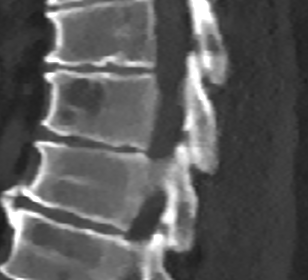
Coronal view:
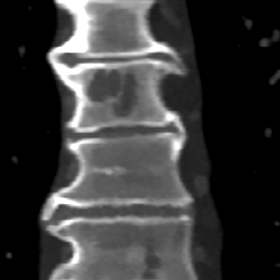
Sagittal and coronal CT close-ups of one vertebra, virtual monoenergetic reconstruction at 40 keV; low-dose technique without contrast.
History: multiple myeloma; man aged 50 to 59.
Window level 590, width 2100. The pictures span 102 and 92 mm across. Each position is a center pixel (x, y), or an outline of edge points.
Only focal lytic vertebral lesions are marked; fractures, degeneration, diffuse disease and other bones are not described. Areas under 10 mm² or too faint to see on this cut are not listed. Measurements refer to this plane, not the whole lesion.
The pictures show the thoracic spine.
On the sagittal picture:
- 14 x 10 mm lytic lesion, in 2 parts (size of the first), center (82, 96) and center (66, 116).
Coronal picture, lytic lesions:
- 17 x 15 mm lytic lesion, at center (111, 94).
- Partly shown lytic lesion, outline (148, 241) (152, 243) (152, 253) (160, 264) (153, 271) (155, 279) (141, 279) (141, 274) (147, 269) (145, 258) (149, 253).